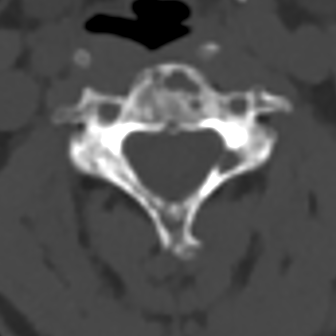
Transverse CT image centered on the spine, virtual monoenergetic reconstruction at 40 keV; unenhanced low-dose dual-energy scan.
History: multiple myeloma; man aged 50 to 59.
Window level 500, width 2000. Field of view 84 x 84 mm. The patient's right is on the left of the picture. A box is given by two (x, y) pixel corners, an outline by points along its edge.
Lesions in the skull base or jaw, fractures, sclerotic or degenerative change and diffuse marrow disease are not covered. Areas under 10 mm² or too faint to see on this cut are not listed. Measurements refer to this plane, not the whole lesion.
Cervical spine.
This is C4.
The vertebra's cross-section is at (55, 65)-(291, 255).
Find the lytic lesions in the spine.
- Focal osteolytic lesion, 9 by 4 mm, at (164, 73)-(198, 91).